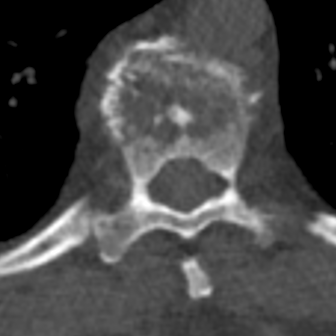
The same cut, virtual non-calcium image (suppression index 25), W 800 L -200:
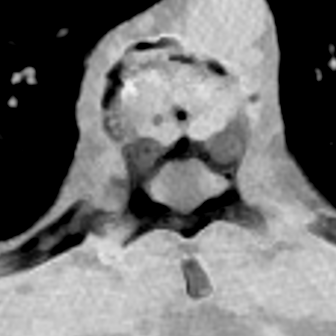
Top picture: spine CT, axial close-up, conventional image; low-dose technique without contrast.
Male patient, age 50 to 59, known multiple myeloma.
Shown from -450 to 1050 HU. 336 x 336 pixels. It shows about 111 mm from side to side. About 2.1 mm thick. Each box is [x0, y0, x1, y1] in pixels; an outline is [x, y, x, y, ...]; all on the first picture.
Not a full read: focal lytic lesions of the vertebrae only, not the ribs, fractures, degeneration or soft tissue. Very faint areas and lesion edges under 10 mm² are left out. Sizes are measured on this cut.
The slice lies in the thoracic spine.
Vertebra: [95, 37, 271, 264].
Findings:
Lytic lesion, 38 mm, outline [137, 74, 158, 84, 183, 84, 209, 105, 216, 94, 222, 93, 235, 102, 236, 108, 227, 115, 222, 128, 207, 137, 192, 137, 187, 126, 195, 121, 195, 115, 176, 101, 165, 109, 165, 115, 180, 134, 173, 142, 163, 144, 150, 135, 138, 134, 129, 121, 132, 115, 126, 113, 127, 106, 121, 96, 127, 90, 134, 98, 139, 94, 133, 84].
In all, one lytic lesion on this image.